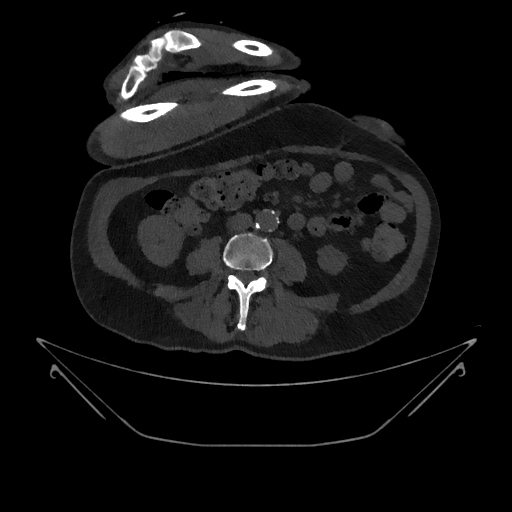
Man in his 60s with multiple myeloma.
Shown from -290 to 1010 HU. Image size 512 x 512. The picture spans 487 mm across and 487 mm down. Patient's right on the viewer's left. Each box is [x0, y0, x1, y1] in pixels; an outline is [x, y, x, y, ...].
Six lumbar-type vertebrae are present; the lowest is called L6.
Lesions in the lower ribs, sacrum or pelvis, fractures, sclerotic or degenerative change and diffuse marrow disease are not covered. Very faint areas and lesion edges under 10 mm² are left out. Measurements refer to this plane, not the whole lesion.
Axial CT slice of the trunk, 40 keV virtual monoenergetic image; low-dose, no contrast.
Lumbar spine.
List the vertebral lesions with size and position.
No lytic lesion is recorded on this cut.